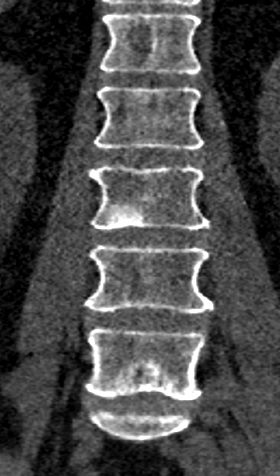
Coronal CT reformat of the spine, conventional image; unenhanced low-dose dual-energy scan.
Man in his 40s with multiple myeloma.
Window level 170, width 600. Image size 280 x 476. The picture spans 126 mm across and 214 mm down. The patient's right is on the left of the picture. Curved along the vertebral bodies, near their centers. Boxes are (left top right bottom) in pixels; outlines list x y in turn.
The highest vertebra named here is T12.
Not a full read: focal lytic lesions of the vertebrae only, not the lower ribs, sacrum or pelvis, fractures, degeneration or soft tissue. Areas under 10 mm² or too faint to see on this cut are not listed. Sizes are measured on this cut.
Levels shown: T12 to L5.
Spine lesions on this image:
Focal lytic lesion, 15 x 11 mm, at (127 25 150 53).
Summary: one focal lytic lesion.